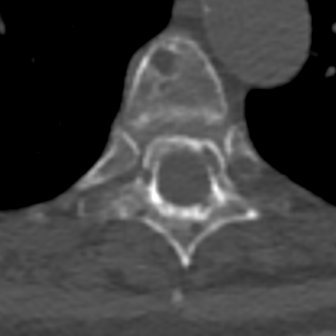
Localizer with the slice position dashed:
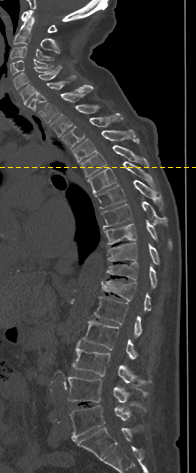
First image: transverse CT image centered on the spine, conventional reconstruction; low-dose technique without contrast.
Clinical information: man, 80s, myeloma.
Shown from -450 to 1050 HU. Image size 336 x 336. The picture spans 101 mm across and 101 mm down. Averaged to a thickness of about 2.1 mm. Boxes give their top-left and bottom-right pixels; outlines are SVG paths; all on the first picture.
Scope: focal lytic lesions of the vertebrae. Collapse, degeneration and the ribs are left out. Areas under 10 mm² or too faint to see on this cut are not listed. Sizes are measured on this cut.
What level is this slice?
Levels in the slice: T5 and T6.
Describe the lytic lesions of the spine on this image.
8 x 6 mm lytic lesion, outline M159 50H167L174 55V68L170 72H160L153 65V55Z.
8 x 4 mm lytic lesion, at x1=201 y1=148 x2=220 y2=170.